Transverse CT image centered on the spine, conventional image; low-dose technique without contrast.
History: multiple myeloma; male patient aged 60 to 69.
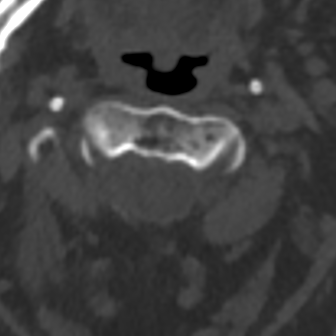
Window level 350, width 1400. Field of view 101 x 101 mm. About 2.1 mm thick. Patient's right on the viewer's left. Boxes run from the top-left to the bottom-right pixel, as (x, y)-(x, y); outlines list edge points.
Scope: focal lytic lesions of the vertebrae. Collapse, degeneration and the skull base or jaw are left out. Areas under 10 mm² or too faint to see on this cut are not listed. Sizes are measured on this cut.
Levels in the slice: C1 and C2.
Recorded lesions:
No lytic lesion is recorded on this cut.